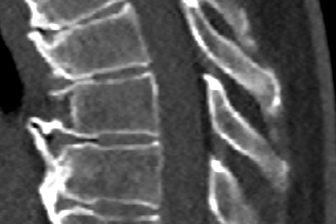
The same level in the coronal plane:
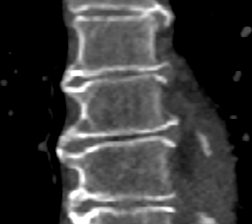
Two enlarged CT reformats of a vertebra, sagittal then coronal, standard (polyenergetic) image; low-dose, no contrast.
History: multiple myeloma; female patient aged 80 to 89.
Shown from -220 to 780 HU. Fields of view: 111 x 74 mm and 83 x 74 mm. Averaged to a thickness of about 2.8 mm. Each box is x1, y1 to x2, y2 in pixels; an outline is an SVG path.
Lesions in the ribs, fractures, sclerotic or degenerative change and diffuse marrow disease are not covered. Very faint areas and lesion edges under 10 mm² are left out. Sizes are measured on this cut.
The pictures show the thoracic spine.
Centered on T8. Neighbors in view: T6, T7, T9 and T10.
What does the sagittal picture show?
[{"label": "lytic lesion", "size": "partly shown", "location": "x1=75 y1=215 x2=95 y2=223"}]
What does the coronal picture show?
No focal lytic lesion is marked on this image.